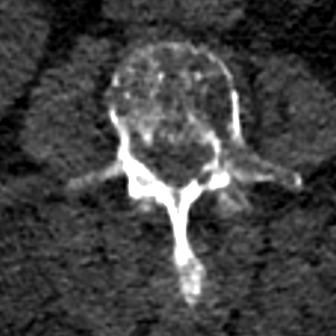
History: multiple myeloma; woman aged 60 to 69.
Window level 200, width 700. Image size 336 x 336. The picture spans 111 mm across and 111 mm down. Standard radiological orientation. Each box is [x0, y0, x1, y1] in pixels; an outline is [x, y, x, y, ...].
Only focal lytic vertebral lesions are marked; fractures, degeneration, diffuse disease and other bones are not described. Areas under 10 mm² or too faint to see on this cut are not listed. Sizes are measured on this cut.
Spine CT, axial close-up, conventional image; low-dose technique without contrast.
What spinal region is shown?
Lumbar spine.
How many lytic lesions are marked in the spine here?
Three lytic lesions.
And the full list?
- Lytic lesion, 8 by 4 mm, at [115, 94, 128, 115].
- Lytic lesion, 4 by 4 mm, at [135, 60, 146, 71].
- Lytic lesion, 22 by 14 mm, seen as 2 separate areas, of which the first was measured, [187, 75, 231, 139] and outline [164, 48, 170, 49, 177, 56, 201, 54, 208, 61, 203, 71, 191, 71, 187, 63, 182, 67, 179, 73, 179, 92, 169, 106, 157, 97, 165, 81, 165, 73, 159, 67, 157, 54].